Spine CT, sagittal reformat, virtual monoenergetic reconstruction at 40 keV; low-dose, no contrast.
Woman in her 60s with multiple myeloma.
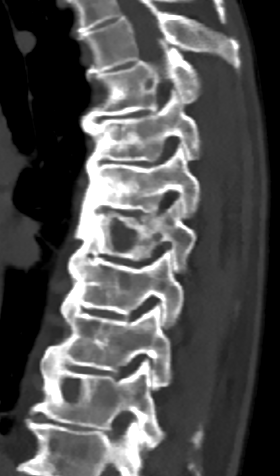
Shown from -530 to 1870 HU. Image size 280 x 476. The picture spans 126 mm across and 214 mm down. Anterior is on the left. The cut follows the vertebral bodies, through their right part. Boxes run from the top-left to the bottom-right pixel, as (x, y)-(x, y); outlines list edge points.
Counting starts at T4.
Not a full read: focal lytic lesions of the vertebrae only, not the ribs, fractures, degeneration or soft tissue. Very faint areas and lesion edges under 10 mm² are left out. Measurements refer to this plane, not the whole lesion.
The image shows T4 to L1.
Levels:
T4: (67, 0)-(223, 31); T5: (81, 0)-(238, 71); T6: (83, 49)-(198, 126); T7: (85, 92)-(198, 170); T8: (77, 147)-(198, 229); T9: (69, 200)-(194, 270); T10: (63, 253)-(183, 325); T11: (44, 306)-(171, 388); T12: (31, 358)-(200, 449); L1: (18, 420)-(140, 475)
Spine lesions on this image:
15 mm focal lytic lesion, at (112, 220)-(136, 251). 9 mm focal lytic lesion, at (81, 322)-(99, 335). Focal lytic lesion, 12 mm, at (63, 379)-(80, 403).
Total: three focal lytic lesions. The largest measures 15 mm.